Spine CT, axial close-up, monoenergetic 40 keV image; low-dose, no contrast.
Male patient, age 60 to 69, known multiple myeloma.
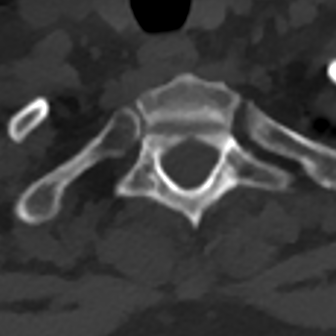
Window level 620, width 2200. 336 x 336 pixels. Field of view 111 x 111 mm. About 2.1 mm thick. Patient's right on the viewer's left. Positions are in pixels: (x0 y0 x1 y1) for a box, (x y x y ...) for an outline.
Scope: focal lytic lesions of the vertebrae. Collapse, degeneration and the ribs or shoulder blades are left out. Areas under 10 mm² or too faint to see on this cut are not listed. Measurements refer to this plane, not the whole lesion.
Region: thoracic spine.
Lesions:
Focal lytic lesion, 7 x 5 mm, at (210 91 230 107).
Summary: one focal lytic lesion.